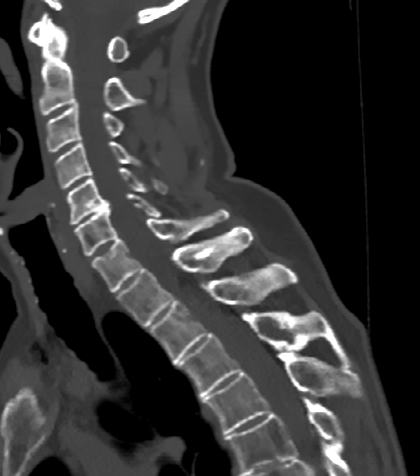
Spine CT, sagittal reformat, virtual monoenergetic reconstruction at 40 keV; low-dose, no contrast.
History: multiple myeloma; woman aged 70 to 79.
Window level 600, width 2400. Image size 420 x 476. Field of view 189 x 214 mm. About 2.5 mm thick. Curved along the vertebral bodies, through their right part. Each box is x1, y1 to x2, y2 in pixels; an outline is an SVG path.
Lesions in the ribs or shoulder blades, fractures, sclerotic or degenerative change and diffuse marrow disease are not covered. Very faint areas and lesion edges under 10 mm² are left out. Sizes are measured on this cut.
The image shows C1 to T6.
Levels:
C1: x1=28 y1=14 x2=128 y2=61; C2: x1=39 y1=19 x2=143 y2=115; C3: x1=47 y1=104 x2=123 y2=150; C4: x1=54 y1=141 x2=139 y2=187; C5: x1=67 y1=168 x2=167 y2=224; C6: x1=74 y1=194 x2=160 y2=255; C7: x1=92 y1=211 x2=227 y2=291; T1: x1=117 y1=227 x2=251 y2=325; T2: x1=151 y1=263 x2=295 y2=363; T3: x1=179 y1=312 x2=348 y2=396; T4: x1=204 y1=353 x2=360 y2=432; T5: x1=226 y1=398 x2=342 y2=475; T6: x1=254 y1=444 x2=351 y2=475
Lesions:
6 by 4 mm focal osteolytic lesion, at x1=84 y1=234 x2=95 y2=244. 5 by 3 mm focal osteolytic lesion, at x1=193 y1=358 x2=202 y2=366. Focal osteolytic lesion, 17 by 7 mm, at x1=259 y1=321 x2=291 y2=341. 8 by 5 mm focal osteolytic lesion, at x1=226 y1=410 x2=241 y2=425. 12 by 5 mm focal osteolytic lesion, at x1=248 y1=451 x2=272 y2=463. Focal osteolytic lesion, 14 by 5 mm, at x1=268 y1=421 x2=283 y2=451. Partly shown focal osteolytic lesion, at x1=268 y1=470 x2=280 y2=475.
Summary: seven focal osteolytic lesions.